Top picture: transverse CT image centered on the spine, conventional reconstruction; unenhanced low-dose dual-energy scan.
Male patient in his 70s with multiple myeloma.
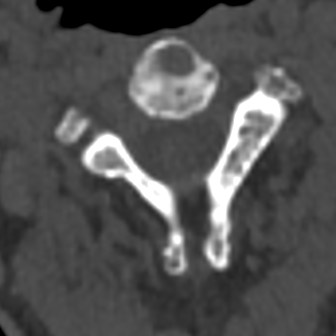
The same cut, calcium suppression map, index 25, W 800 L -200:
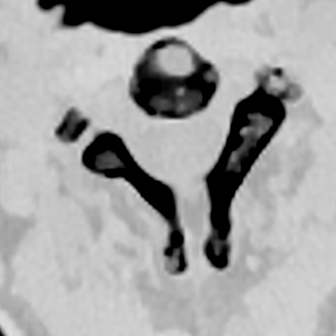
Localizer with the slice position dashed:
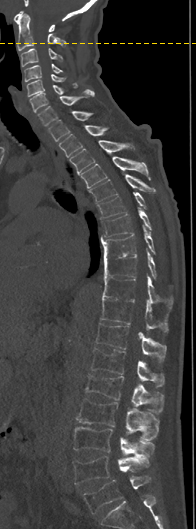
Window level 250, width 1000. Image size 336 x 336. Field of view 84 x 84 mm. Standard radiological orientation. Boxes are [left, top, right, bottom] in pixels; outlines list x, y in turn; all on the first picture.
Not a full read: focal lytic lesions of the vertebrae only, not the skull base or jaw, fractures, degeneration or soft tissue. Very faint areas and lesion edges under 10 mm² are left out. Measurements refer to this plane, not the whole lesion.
The slice passes through C2.
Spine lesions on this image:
| Label | Size on this cut | Position |
|---|---|---|
| lytic lesion | 9 x 7 mm, mean about 60 HU | outline [166, 48, 186, 49, 190, 53, 191, 67, 186, 74, 175, 75, 161, 66, 160, 53] |